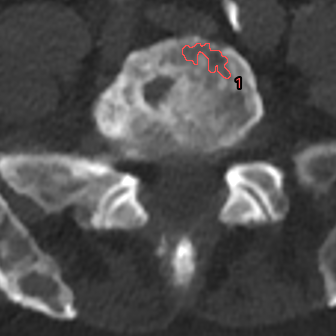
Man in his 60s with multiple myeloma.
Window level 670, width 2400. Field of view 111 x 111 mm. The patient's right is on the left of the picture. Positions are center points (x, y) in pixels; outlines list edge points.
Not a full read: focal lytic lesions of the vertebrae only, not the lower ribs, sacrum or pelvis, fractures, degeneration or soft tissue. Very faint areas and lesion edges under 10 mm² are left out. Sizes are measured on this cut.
Spine CT, axial close-up, virtual monoenergetic reconstruction at 40 keV; non-contrast, dual-layer spectral CT.
Region: lumbar spine.
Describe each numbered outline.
1. Focal osteolytic lesion, 18 by 8 mm, outline (197, 44) (201, 47) (208, 44) (210, 51) (218, 51) (226, 59) (223, 67) (229, 74) (227, 77) (218, 70) (217, 64) (211, 71) (209, 58) (200, 50) (196, 54) (196, 63) (186, 58) (183, 49) (186, 46) (192, 48).